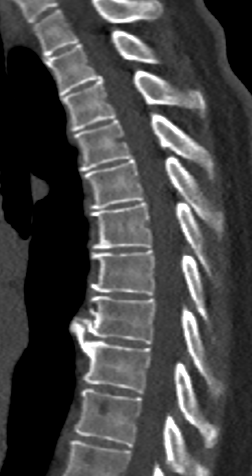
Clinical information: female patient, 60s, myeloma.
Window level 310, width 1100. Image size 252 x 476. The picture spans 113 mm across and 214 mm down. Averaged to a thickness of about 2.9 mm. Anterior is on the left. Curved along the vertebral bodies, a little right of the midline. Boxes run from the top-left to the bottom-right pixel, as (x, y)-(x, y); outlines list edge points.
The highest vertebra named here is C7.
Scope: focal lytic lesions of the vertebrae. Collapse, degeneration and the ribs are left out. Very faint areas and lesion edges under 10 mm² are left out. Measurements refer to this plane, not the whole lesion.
Spine CT, sagittal reformat, standard (polyenergetic) image; low-dose technique without contrast.
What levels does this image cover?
Vertebrae in view: C7 to T11.
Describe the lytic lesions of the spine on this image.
7 by 5 mm lytic lesion, at (98, 401)-(108, 414).
6 by 4 mm lytic lesion, at (84, 451)-(93, 463).